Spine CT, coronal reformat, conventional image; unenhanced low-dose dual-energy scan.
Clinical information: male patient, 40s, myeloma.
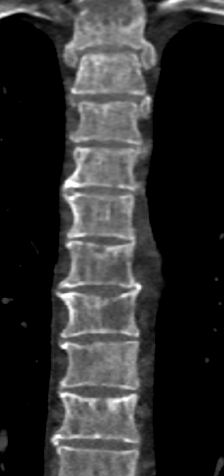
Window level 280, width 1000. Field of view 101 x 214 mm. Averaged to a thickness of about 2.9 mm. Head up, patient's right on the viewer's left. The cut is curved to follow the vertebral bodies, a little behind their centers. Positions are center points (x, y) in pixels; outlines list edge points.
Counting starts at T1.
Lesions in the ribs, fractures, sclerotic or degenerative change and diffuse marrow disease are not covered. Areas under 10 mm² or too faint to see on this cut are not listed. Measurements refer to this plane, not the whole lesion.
Levels shown: T1 to T10.
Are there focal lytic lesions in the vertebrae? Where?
| Label | Size on this cut | Position |
|---|---|---|
| osteolytic lesion | 10 x 7 mm | center (119, 214) |
| osteolytic lesion | 10 x 7 mm | center (119, 271) |
| osteolytic lesion | 16 x 13 mm | center (111, 315) |
| osteolytic lesion | 6 x 4 mm | center (74, 426) |